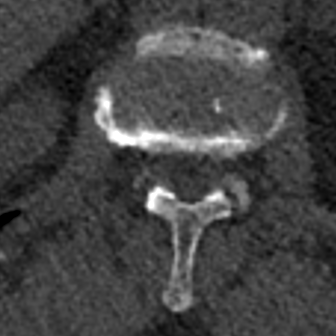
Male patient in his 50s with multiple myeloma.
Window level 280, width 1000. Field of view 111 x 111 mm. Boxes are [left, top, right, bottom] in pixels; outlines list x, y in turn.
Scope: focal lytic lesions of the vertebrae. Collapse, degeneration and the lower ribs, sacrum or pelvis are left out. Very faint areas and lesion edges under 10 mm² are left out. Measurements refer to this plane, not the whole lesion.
Axial CT of the spine, zoomed in, conventional reconstruction; low-dose technique without contrast.
Region: lumbar spine.
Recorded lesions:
No lytic lesion is recorded on this cut.